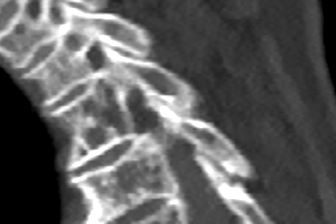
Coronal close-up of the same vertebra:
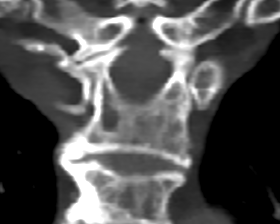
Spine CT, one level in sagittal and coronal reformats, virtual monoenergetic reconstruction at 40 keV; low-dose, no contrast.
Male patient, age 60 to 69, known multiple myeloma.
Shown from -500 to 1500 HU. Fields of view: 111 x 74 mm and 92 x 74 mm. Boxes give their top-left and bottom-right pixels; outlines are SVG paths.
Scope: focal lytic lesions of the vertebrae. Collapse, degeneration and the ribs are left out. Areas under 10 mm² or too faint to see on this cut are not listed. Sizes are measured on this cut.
Thoracic spine.
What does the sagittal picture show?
- Osteolytic lesion, partly visible, at x1=0 y1=39 x2=14 y2=50.
- Osteolytic lesion, partly visible, at x1=28 y1=0 x2=38 y2=16.
- Osteolytic lesion, 4 x 3 mm, at x1=68 y1=37 x2=78 y2=48.
- Osteolytic lesion, 17 x 11 mm, outline M104 84L109 85L121 112V120L124 123L123 132L106 124L99 116L87 114L84 111V102L87 99L95 101L100 106L107 104L102 86Z.
- Osteolytic lesion, 8 x 6 mm, at x1=84 y1=126 x2=104 y2=147.
- Osteolytic lesion, 9 x 7 mm, at x1=116 y1=165 x2=137 y2=191.
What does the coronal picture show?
- Osteolytic lesion, 12 x 5 mm, at x1=103 y1=92 x2=117 y2=129.
- Osteolytic lesion, 8 x 4 mm, seen as 2 separate areas, of which the first was measured, x1=121 y1=187 x2=134 y2=210 and x1=142 y1=199 x2=155 y2=218.
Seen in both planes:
The lesion at x1=84 y1=84 x2=124 y2=132 (sagittal) is the one at x1=103 y1=92 x2=117 y2=129 (coronal): 13 mm front to back, 5 mm side to side, 16 mm tall.